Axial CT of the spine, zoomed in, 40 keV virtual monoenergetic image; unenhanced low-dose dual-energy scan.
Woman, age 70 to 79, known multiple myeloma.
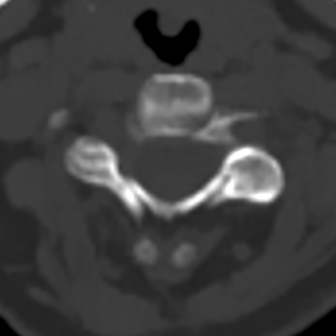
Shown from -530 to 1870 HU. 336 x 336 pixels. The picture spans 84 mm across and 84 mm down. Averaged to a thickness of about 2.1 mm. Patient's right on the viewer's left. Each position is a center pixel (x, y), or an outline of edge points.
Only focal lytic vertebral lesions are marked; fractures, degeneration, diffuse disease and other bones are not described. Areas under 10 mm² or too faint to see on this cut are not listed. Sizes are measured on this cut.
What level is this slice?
The slice cuts parts of C2 and C3.
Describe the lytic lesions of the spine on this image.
No lytic lesion is recorded on this cut.